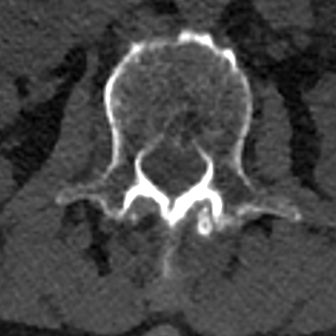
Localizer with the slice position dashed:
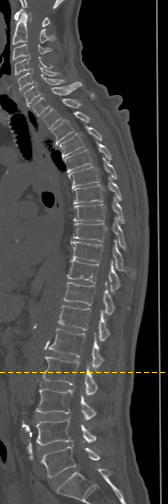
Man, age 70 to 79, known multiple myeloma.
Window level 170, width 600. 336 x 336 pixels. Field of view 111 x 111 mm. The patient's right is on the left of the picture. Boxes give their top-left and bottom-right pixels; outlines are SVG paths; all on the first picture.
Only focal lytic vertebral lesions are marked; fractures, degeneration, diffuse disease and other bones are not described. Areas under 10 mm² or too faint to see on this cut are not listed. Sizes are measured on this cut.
Top picture: spine CT, axial close-up, 80 keV virtual monoenergetic image; low-dose, no contrast.
Levels in the slice: L1 and L2.
L2 lies at x1=56 y1=31 x2=300 y2=230.
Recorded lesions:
Focal osteolytic lesion, 8 x 7 mm, at x1=184 y1=111 x2=206 y2=133.
Total: one focal osteolytic lesion.